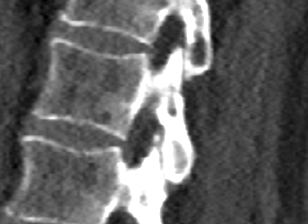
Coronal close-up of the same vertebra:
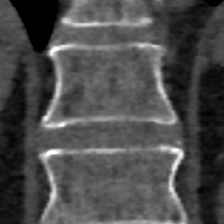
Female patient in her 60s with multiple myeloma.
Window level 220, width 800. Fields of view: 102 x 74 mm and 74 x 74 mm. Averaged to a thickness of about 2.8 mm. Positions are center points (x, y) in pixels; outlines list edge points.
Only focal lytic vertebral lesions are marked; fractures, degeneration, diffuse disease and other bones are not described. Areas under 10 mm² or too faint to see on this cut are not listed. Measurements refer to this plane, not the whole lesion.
Spine CT, one level in sagittal and coronal reformats, standard (polyenergetic) image; low-dose, no contrast.
The pictures show the thoracic and lumbar spine.
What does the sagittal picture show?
| Finding | Size | Location |
|---|---|---|
| lytic lesion | 6 mm | center (70, 93) |
| lytic lesion | 6 mm | center (102, 118) |
| lytic lesion | 8 mm | center (110, 81) |
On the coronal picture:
| Label | Size on this cut | Position |
|---|---|---|
| lytic lesion | 5 mm | center (116, 7) |
| lytic lesion | 11 mm | center (72, 101) |
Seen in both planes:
The lesion at center (70, 93) (sagittal) is the one at center (72, 101) (coronal): 4 mm front to back, 7 mm side to side, 9 mm tall.